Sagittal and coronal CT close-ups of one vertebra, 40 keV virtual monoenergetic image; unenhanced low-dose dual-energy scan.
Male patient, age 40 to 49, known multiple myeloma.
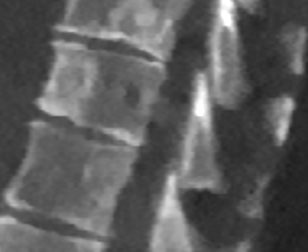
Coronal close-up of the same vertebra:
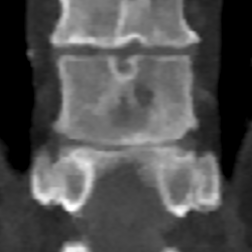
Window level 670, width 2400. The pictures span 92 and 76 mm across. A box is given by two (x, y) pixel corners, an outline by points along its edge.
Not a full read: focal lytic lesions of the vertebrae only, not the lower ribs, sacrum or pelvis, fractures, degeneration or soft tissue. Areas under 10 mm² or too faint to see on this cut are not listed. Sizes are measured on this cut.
Region: thoracic and lumbar spine.
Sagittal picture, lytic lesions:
7 x 4 mm focal osteolytic lesion, at (125, 85)-(138, 107).
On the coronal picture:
7 x 5 mm focal osteolytic lesion, at (134, 84)-(153, 106).
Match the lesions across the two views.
Sagittal (125, 85)-(138, 107) matches coronal (134, 84)-(153, 106); AP 4 mm, transverse 6 mm, craniocaudal 7 mm.